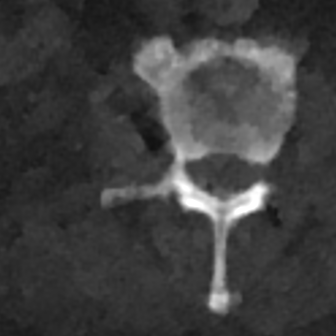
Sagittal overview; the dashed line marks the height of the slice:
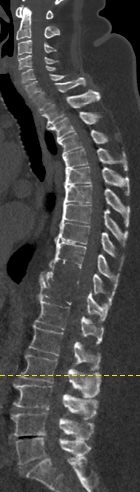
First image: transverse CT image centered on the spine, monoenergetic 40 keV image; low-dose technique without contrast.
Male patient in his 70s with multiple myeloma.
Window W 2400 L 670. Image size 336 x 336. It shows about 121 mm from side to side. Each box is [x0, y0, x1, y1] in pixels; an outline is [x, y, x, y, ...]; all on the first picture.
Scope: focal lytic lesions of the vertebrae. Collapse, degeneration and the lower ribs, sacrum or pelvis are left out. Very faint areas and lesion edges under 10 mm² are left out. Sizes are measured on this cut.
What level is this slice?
The slice passes through L2.
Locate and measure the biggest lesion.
9 x 8 mm osteolytic lesion, outline [202, 67, 208, 67, 214, 71, 208, 89, 203, 92, 191, 81, 191, 73].